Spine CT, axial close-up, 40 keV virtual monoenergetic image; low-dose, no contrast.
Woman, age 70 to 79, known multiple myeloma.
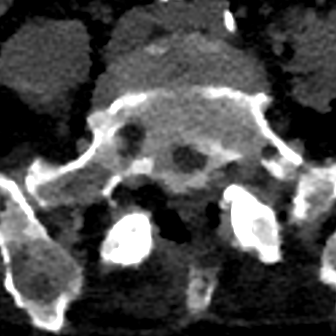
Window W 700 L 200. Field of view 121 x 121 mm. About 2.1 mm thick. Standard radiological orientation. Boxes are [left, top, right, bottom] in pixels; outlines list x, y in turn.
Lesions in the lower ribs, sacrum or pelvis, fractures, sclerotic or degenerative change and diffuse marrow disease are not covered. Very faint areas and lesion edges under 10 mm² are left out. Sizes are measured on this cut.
Lumbar spine.
Level: L5.
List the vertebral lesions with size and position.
Focal osteolytic lesion, 13 by 8 mm, at [120, 125, 142, 154]. 13 by 8 mm focal osteolytic lesion, at [173, 147, 207, 170]. Focal osteolytic lesion, 7 by 5 mm, at [262, 144, 279, 157].
Summary: three focal osteolytic lesions.